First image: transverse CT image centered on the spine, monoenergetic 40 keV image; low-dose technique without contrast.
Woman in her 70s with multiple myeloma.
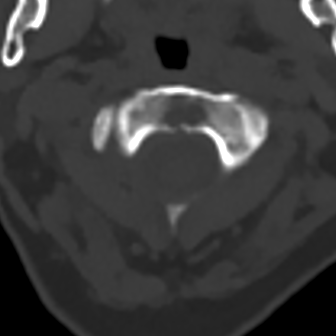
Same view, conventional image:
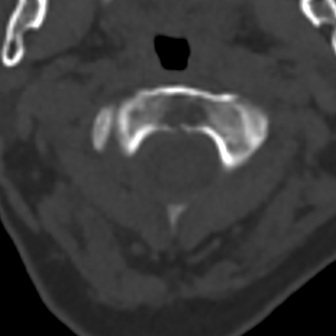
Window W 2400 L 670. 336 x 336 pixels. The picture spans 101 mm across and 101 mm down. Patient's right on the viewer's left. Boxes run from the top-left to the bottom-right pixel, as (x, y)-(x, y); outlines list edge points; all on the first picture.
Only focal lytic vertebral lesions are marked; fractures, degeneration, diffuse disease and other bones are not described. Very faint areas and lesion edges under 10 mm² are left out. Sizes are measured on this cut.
The slice cuts parts of C1 and C2.
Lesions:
[{"label": "focal lytic lesion", "size": "13 by 9 mm", "location": "(165, 95)-(205, 126)"}]